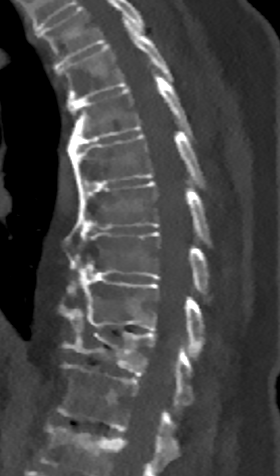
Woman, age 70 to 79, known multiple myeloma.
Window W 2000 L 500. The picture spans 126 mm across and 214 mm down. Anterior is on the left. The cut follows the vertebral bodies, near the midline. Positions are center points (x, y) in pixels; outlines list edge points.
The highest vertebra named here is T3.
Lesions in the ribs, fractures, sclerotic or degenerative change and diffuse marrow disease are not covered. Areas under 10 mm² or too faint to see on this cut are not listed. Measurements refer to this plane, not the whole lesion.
Sagittal reconstruction of a spine CT, 40 keV virtual monoenergetic image; non-contrast, dual-layer spectral CT.
Levels shown: T3 to L1.
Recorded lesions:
7 mm focal osteolytic lesion, at center (61, 45).
16 mm focal osteolytic lesion, at center (86, 81).
13 mm focal osteolytic lesion, at center (94, 169).
15 mm focal osteolytic lesion, in 3 parts (size of the first), outline (100, 192) (108, 193) (117, 199) (114, 201) (106, 200) (107, 203) (111, 204) (101, 203) (98, 206) (97, 211) (102, 215) (100, 218) (105, 222) (103, 224) (99, 224) (87, 209) (89, 202) (95, 200), center (89, 251) and center (73, 242).
9 mm focal osteolytic lesion, at center (91, 340).
12 mm focal osteolytic lesion, at center (111, 339).